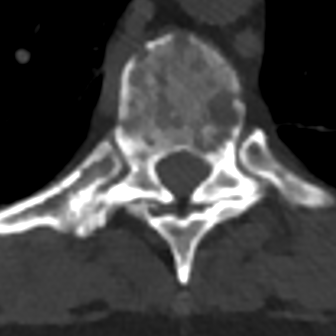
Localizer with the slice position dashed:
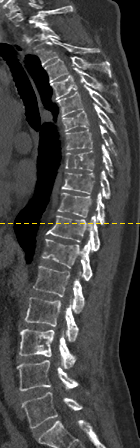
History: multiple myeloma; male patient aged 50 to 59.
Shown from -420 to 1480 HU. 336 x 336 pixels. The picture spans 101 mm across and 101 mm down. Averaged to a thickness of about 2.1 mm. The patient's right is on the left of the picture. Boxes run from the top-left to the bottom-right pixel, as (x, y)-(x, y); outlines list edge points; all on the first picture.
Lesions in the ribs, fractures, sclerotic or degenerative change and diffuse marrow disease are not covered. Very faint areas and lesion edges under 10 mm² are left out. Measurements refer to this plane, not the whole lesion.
First image: transverse CT image centered on the spine, monoenergetic 40 keV image; non-contrast, dual-layer spectral CT.
The slice cuts parts of T10 and T11.
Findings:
[{"label": "focal osteolytic lesion", "size": "12 x 7 mm", "location": "outline (161, 93) (170, 105) (170, 116) (179, 117) (178, 128) (172, 125) (162, 128) (158, 124) (158, 95)"},
{"label": "focal osteolytic lesion", "size": "18 x 10 mm", "location": "outline (219, 93) (231, 94) (232, 108) (238, 114) (238, 120) (229, 127) (228, 137) (224, 138) (221, 144) (210, 148) (207, 143) (216, 140) (216, 124) (205, 120) (210, 116) (210, 101)"}]